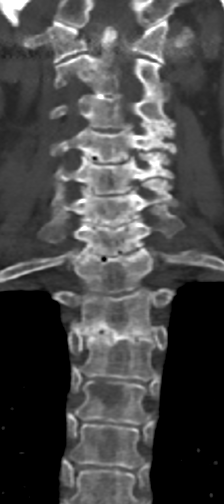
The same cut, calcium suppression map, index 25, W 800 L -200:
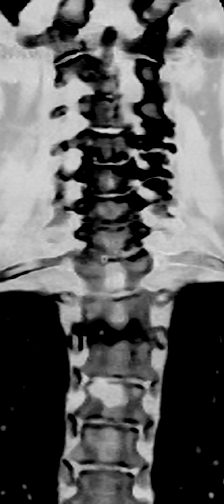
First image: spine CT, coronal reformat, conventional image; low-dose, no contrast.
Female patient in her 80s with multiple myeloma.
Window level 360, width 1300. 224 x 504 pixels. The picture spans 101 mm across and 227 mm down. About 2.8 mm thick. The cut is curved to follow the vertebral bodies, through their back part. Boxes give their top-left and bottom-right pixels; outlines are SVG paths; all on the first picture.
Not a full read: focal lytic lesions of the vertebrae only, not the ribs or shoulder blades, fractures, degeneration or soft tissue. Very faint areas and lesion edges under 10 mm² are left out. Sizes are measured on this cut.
Vertebrae in view: C1 to T6.
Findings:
| Label | Size on this cut | Position |
|---|---|---|
| focal osteolytic lesion | 16 x 10 mm | x1=89 y1=379 x2=121 y2=407 |